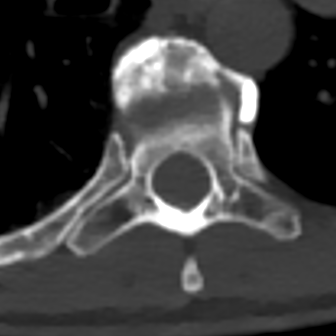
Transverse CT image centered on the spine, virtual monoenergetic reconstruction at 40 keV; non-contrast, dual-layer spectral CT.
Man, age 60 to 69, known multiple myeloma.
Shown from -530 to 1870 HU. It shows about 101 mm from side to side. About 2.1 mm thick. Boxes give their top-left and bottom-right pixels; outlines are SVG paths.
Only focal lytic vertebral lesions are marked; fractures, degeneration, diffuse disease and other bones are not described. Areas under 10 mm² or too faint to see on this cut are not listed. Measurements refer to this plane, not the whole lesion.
The slice lies in the thoracic spine.
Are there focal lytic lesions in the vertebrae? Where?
No lytic lesion is recorded on this cut.